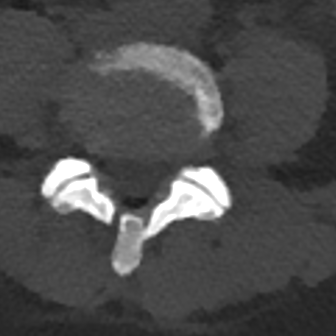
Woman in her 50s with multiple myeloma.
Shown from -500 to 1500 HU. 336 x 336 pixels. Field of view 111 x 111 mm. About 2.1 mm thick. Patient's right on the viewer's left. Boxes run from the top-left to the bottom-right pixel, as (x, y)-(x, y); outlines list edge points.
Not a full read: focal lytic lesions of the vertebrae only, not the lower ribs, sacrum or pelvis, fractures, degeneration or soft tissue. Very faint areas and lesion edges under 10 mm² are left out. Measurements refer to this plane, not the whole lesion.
Axial CT of the spine, zoomed in, 40 keV virtual monoenergetic image; unenhanced low-dose dual-energy scan.
The slice lies in the lumbar spine.
Levels in the slice: L4 and L5.
Vertebra: (53, 45)-(222, 274).
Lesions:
No lytic lesion was outlined on this cut.